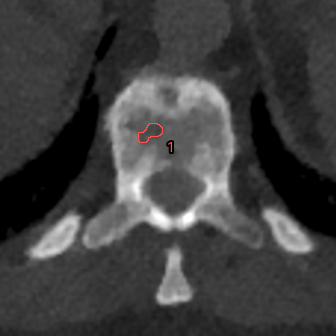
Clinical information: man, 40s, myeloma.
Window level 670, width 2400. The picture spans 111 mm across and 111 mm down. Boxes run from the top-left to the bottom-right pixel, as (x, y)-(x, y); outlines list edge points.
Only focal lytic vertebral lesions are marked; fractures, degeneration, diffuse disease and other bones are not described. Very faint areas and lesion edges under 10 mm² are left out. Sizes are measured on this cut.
Transverse CT image centered on the spine, virtual monoenergetic reconstruction at 40 keV; low-dose, no contrast.
Thoracic spine.
Levels in the slice: T10 and T11.
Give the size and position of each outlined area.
1. 8 by 4 mm lytic lesion, at (139, 124)-(161, 141).